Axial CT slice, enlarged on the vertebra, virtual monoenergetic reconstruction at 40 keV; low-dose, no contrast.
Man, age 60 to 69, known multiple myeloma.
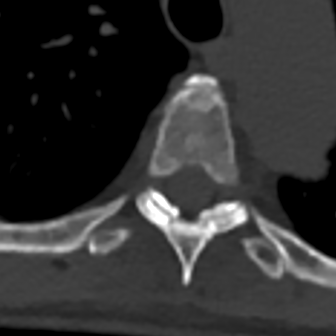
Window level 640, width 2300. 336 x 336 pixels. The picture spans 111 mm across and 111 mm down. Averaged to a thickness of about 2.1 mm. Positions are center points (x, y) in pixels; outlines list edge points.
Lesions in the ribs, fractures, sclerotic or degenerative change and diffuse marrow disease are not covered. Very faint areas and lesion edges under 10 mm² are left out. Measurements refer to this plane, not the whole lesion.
Region: thoracic spine.
The slice cuts parts of T4 and T5.
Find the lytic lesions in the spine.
No lytic lesion was outlined on this cut.